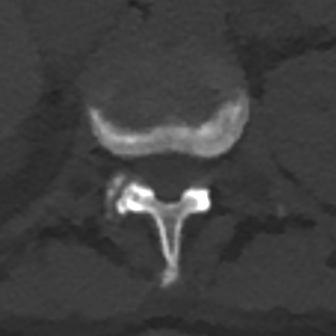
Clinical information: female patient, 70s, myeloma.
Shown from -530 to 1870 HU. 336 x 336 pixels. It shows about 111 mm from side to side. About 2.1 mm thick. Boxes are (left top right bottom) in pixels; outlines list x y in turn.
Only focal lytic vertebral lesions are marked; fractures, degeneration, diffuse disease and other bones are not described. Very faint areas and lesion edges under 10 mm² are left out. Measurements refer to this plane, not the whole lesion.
Axial CT slice, enlarged on the vertebra, 40 keV virtual monoenergetic image; non-contrast, dual-layer spectral CT.
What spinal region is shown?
The slice lies in the lumbar spine.
This is L1.
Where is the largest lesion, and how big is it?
No lytic lesion was outlined on this cut.